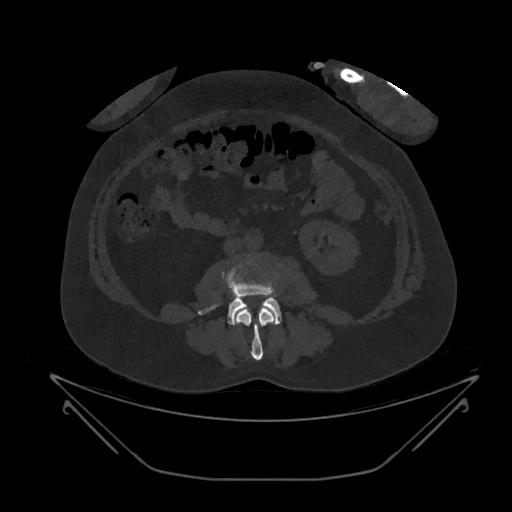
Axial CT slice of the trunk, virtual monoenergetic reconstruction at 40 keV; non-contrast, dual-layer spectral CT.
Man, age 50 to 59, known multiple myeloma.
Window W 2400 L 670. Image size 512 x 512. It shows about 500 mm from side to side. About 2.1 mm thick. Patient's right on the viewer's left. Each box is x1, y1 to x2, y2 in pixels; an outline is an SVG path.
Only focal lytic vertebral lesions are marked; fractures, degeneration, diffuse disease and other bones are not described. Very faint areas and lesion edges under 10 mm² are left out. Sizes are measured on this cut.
Region: lumbar spine.
The slice cuts parts of L3 and L4.
Lesions:
No focal lytic lesion is marked on this image.